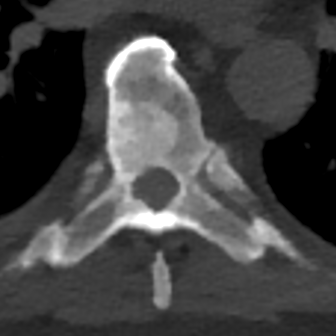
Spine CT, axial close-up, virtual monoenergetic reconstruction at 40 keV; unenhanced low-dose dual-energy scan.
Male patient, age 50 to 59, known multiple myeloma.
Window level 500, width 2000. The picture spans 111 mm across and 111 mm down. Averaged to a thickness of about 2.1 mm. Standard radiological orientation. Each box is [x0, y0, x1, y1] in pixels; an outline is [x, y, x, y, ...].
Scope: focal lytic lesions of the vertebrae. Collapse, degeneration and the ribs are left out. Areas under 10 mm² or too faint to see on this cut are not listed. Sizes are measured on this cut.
The slice lies in the thoracic spine.
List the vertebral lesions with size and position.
No lytic lesion is recorded on this cut.